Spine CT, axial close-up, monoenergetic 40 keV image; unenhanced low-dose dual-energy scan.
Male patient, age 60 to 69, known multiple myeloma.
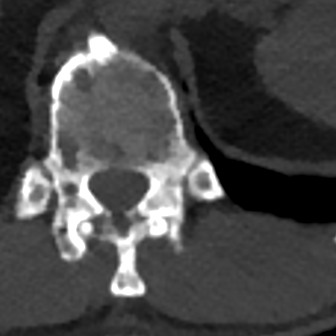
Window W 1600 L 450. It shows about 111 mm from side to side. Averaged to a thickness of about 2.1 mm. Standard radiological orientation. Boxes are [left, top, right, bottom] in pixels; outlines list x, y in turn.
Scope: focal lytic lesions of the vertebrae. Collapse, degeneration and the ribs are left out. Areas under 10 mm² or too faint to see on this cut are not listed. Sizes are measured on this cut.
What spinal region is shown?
Region: thoracic spine.
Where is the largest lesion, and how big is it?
12 mm lytic lesion, outline [60, 134, 71, 137, 78, 147, 75, 153, 75, 164, 71, 168, 65, 165, 64, 155, 58, 145].
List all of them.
- 12 mm lytic lesion, outline [60, 134, 71, 137, 78, 147, 75, 153, 75, 164, 71, 168, 65, 165, 64, 155, 58, 145].
- 7 mm lytic lesion, at [76, 70, 90, 91].